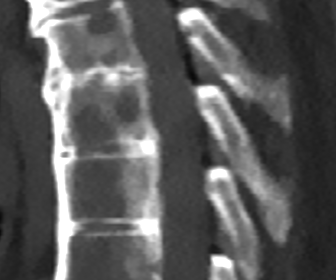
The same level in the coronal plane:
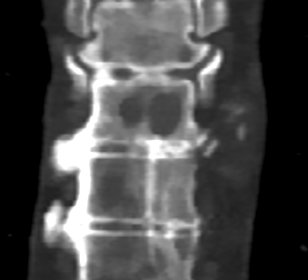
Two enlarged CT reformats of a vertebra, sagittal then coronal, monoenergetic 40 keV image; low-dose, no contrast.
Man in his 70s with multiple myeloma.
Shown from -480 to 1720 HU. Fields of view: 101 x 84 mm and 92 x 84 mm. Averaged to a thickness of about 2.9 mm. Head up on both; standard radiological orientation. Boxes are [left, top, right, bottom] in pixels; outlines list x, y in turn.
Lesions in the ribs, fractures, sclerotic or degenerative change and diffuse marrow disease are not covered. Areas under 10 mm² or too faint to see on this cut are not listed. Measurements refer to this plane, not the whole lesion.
Region: thoracic spine.
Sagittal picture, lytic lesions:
10 mm lytic lesion, seen as 2 separate areas, of which the first was measured, [87, 10, 116, 33] and [101, 54, 116, 65]. 13 mm lytic lesion, seen as 2 separate areas, of which the first was measured, [74, 104, 112, 144] and [113, 94, 138, 122]. 21 mm lytic lesion, at [74, 160, 125, 219]. Partly visible lytic lesion, at [71, 236, 128, 279].
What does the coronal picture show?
4 mm lytic lesion, at [180, 48, 192, 59]. 19 mm lytic lesion, at [119, 92, 180, 135]. Lytic lesion, 19 mm, at [96, 160, 138, 213]. Partly visible lytic lesion, seen as 2 separate areas, outline [145, 262, 157, 268, 154, 277, 95, 279, 104, 273, 105, 266, 109, 267, 109, 272, 113, 276, 118, 277, 126, 269, 130, 272, 136, 271] and [113, 237, 131, 259].
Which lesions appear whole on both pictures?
Sagittal [74, 160, 125, 219] matches coronal [96, 160, 138, 213]; AP 15 mm, transverse 13 mm, craniocaudal 18 mm.